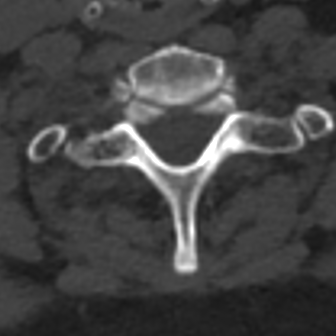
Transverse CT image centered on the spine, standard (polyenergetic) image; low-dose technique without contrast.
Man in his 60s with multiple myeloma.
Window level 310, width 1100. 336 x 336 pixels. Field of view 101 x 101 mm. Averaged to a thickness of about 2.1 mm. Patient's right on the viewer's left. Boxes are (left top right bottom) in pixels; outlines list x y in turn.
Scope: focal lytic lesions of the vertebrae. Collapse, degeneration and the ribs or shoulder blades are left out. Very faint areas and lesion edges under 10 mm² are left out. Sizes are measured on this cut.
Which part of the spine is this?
The slice lies in the cervical and thoracic spine.
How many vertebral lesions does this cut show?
One osteolytic lesion.
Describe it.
5 x 4 mm osteolytic lesion, at (139 63 151 78).